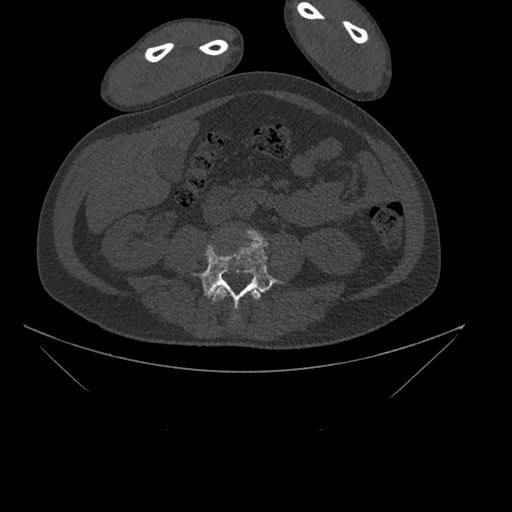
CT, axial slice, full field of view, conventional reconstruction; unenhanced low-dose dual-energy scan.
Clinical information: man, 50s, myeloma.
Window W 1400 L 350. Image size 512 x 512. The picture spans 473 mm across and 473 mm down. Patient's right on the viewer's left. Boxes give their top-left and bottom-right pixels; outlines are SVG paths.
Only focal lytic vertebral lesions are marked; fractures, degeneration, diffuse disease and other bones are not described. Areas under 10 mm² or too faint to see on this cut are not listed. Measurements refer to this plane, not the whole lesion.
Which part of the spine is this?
Region: lumbar spine.
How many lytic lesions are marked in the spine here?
One osteolytic lesion.
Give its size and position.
- 17 by 13 mm osteolytic lesion, at x1=228 y1=258 x2=244 y2=273.